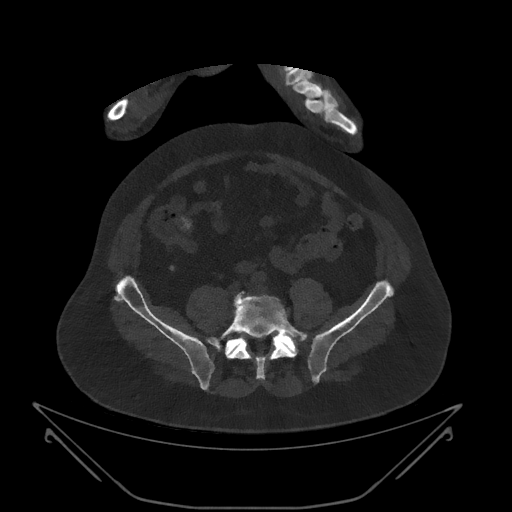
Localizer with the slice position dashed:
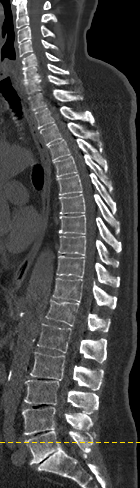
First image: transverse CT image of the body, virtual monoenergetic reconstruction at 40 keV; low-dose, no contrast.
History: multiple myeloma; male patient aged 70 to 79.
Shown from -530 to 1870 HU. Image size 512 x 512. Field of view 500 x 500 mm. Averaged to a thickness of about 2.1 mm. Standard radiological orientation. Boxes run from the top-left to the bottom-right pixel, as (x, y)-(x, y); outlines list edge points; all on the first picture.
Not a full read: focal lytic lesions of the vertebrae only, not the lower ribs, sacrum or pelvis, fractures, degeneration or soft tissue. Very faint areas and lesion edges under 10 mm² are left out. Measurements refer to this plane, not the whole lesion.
This is L5.
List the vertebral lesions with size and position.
No lytic lesion was outlined on this cut.